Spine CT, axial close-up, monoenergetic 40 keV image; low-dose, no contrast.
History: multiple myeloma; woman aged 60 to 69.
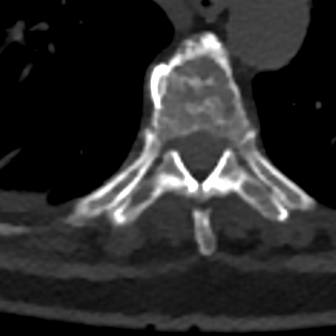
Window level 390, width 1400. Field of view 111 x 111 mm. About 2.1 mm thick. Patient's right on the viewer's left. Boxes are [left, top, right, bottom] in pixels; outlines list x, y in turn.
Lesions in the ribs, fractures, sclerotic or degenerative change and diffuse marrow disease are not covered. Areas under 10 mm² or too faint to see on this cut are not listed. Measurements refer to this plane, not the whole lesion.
The slice lies in the thoracic spine.
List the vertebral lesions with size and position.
Lytic lesion, 24 by 16 mm, outline [202, 57, 213, 60, 225, 72, 228, 78, 226, 84, 233, 95, 231, 104, 234, 109, 230, 113, 224, 110, 223, 101, 218, 96, 205, 96, 192, 102, 185, 102, 181, 99, 187, 87, 193, 89, 194, 93, 199, 96, 207, 86, 217, 84, 217, 80, 212, 76, 202, 79, 194, 73, 189, 75, 176, 71, 178, 66].
In all, one lytic lesion on this image.